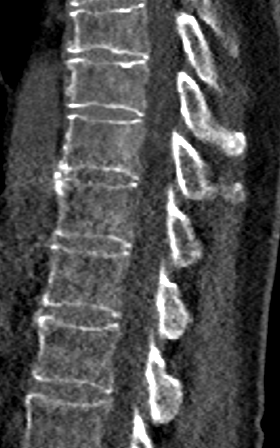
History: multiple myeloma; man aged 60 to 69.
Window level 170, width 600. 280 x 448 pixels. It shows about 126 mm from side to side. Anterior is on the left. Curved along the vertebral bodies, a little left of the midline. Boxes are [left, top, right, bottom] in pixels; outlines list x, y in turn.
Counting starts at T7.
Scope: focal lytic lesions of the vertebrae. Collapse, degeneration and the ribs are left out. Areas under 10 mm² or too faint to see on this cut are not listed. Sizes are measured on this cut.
Sagittal CT reformat of the spine, conventional reconstruction; non-contrast, dual-layer spectral CT.
The image shows T7 to L2.
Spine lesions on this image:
6 by 4 mm focal osteolytic lesion, at [66, 207, 75, 219].
Summary: one focal osteolytic lesion.